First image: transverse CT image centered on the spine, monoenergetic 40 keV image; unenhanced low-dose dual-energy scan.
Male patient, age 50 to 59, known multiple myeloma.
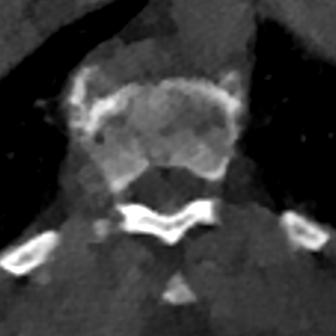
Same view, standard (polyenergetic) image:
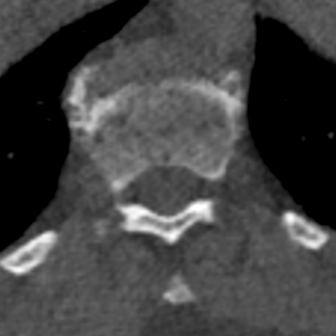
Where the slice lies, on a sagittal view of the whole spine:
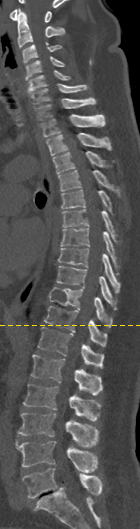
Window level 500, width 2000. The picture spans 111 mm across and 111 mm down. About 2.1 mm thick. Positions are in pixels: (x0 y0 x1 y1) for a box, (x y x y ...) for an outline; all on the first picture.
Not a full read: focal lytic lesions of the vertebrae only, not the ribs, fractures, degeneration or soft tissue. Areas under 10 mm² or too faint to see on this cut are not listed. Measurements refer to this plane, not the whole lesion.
Levels in the slice: T10 and T11.
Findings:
[{"label": "osteolytic lesion", "size": "12 x 7 mm", "location": "outline (212 107 218 107 219 114 225 121 224 126 214 126 203 135 197 135 196 126 203 119 211 116)"}]